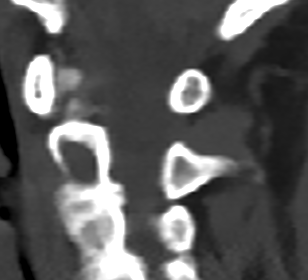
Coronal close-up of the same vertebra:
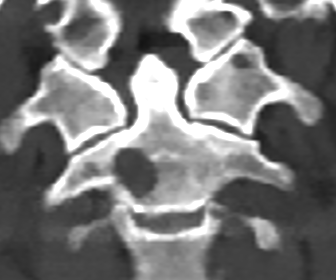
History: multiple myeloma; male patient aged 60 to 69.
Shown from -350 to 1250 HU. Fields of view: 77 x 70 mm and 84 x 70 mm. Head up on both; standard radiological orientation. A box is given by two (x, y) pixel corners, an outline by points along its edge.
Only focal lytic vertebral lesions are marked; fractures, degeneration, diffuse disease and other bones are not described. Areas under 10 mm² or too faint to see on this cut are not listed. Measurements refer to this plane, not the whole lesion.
Two enlarged CT reformats of a vertebra, sagittal then coronal, monoenergetic 40 keV image; unenhanced low-dose dual-energy scan.
The pictures show the cervical spine.
The pictures are centered on C2. Neighbors in view: C1, C3 and C4.
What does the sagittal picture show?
| Finding | Size | Location |
|---|---|---|
| osteolytic lesion | 1.3 x 0.8 cm | (62, 141)-(96, 183) |
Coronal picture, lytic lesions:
| Finding | Size | Location |
|---|---|---|
| osteolytic lesion | 1.3 x 1.0 cm | (112, 148)-(157, 197) |
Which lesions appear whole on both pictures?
The lesion at (62, 141)-(96, 183) (sagittal) is the one at (112, 148)-(157, 197) (coronal): 9 mm front to back, 11 mm side to side, 12 mm tall.